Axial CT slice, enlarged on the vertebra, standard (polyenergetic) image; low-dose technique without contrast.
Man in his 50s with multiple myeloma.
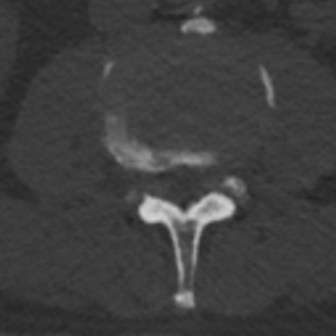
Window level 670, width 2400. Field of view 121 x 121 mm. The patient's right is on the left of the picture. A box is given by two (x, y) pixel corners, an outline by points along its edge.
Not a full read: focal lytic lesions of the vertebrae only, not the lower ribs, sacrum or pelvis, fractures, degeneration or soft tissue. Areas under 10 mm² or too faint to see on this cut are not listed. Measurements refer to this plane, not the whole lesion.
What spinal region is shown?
The slice lies in the lumbar spine.
Levels in the slice: L3 and L4.
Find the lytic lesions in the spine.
No focal lytic lesion is marked on this image.